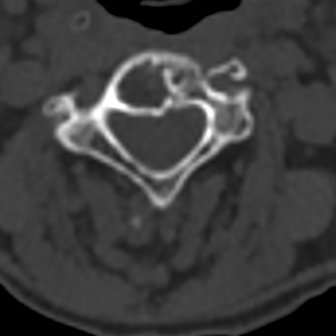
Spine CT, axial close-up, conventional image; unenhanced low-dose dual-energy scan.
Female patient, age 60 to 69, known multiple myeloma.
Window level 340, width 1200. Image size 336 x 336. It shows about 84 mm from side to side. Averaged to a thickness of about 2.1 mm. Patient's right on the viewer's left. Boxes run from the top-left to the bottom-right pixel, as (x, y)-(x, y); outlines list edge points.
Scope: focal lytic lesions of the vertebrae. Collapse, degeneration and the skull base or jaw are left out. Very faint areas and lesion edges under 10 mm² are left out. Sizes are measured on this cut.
Region: cervical spine.
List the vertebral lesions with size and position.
| Finding | Size | Location |
|---|---|---|
| focal osteolytic lesion | 12 x 10 mm | (121, 65)-(167, 107) |